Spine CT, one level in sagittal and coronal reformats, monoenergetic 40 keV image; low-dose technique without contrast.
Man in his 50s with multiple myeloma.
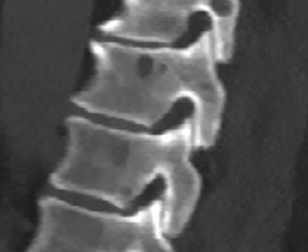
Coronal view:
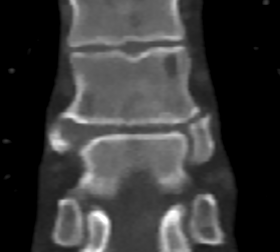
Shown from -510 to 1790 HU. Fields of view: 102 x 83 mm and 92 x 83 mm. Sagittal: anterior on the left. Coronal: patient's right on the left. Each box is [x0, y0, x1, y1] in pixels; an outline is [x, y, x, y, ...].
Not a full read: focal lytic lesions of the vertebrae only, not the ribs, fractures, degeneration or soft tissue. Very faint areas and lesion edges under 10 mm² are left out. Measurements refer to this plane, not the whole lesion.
The pictures show the thoracic spine.
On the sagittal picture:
Lytic lesion, 8 mm, outline [142, 55, 148, 55, 152, 60, 152, 70, 146, 77, 135, 73, 135, 63].
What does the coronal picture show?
Lytic lesion, 7 mm, at [82, 94, 91, 114]. Lytic lesion, 8 mm, at [165, 54, 175, 78].
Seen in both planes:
Sagittal [135, 55, 152, 77] matches coronal [165, 54, 175, 78]; AP 6 mm, transverse 3 mm, craniocaudal 8 mm.